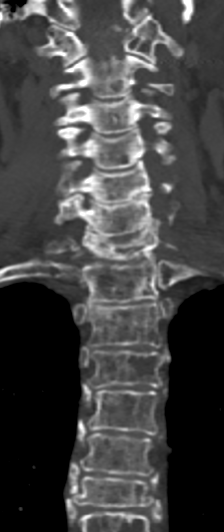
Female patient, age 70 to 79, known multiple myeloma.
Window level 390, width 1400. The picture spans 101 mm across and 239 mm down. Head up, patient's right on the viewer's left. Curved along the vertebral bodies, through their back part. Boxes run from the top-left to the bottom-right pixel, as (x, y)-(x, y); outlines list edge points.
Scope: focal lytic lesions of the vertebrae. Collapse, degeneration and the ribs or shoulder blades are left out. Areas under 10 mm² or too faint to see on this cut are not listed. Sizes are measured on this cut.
Spine CT, coronal reformat, conventional image; non-contrast, dual-layer spectral CT.
Vertebrae in view: C1 to T7.
Spine lesions on this image:
Focal lytic lesion, 0.6 x 0.4 cm, at (117, 219)-(126, 229). 1.1 x 0.8 cm focal lytic lesion, at (98, 271)-(114, 294). Focal lytic lesion, 0.5 x 0.4 cm, at (148, 331)-(157, 340). Focal lytic lesion, 0.7 x 0.5 cm, at (105, 358)-(116, 371). 1.4 x 0.9 cm focal lytic lesion, at (128, 356)-(158, 376). 0.8 x 0.5 cm focal lytic lesion, at (124, 396)-(135, 413). Partly visible focal lytic lesion, at (119, 519)-(144, 531).
Summary: seven focal lytic lesions.